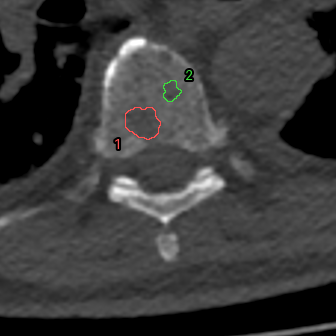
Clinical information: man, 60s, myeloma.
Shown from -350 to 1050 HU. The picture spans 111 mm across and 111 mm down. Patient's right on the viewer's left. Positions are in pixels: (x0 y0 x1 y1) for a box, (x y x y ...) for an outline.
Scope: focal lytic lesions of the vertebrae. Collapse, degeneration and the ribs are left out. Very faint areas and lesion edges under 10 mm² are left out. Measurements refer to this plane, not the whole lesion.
Axial CT of the spine, zoomed in, conventional image; unenhanced low-dose dual-energy scan.
Thoracic spine.
Vertebra: (96 36 222 222).
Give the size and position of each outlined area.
1. Osteolytic lesion, 1.2 x 1.0 cm, at (126 108 159 138); mean about 50 HU.
2. Osteolytic lesion, 0.7 x 0.5 cm, at (164 81 180 100).